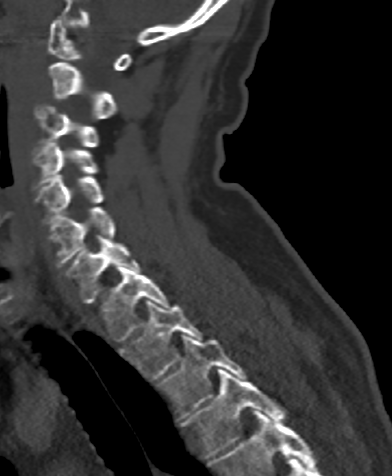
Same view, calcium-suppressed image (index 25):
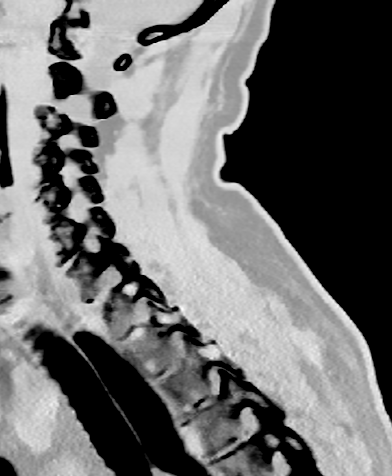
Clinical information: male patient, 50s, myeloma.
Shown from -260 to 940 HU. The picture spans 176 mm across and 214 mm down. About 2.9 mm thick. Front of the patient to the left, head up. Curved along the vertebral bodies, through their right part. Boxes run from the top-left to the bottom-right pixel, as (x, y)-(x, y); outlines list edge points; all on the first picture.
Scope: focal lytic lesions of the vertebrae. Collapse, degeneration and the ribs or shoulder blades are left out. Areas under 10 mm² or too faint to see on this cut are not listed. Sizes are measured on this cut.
Top picture: sagittal CT reformat of the spine, standard (polyenergetic) image; unenhanced low-dose dual-energy scan.
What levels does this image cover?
Vertebrae in view: C1 to T6.
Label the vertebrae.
C1: (48, 18)-(130, 69); C2: (49, 63)-(115, 119); C3: (36, 107)-(99, 146); C4: (33, 143)-(97, 184); C5: (38, 176)-(103, 219); C6: (51, 207)-(115, 266); C7: (66, 237)-(139, 302); T1: (101, 267)-(169, 340); T2: (120, 301)-(201, 380); T3: (158, 336)-(243, 418); T4: (184, 371)-(284, 458); T5: (209, 411)-(314, 475); T6: (288, 458)-(321, 475)
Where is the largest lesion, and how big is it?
10 by 5 mm focal osteolytic lesion, at (219, 422)-(239, 434).
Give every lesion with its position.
- 5 by 3 mm focal osteolytic lesion, at (47, 114)-(54, 125).
- 6 by 4 mm focal osteolytic lesion, at (145, 360)-(154, 371).
- 6 by 4 mm focal osteolytic lesion, at (190, 391)-(200, 401).
- 10 by 5 mm focal osteolytic lesion, at (219, 422)-(239, 434).